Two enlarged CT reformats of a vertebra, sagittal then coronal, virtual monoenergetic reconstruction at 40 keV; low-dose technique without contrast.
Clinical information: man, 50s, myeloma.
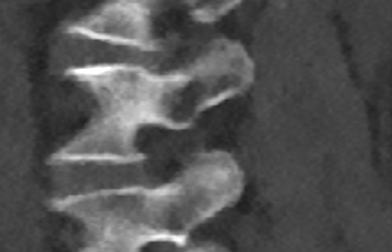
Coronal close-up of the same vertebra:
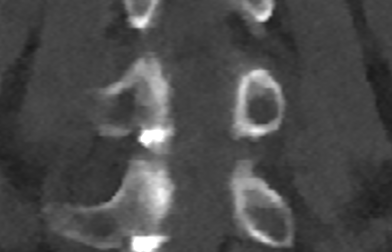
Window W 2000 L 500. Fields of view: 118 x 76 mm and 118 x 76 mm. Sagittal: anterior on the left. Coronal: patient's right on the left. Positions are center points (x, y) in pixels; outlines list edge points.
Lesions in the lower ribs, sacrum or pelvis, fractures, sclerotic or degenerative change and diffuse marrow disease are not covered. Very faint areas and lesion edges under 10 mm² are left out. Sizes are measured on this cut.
The pictures show the lumbar spine.
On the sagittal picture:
| Finding | Size | Location |
|---|---|---|
| lytic lesion | 1.4 x 0.6 cm | outline (191, 81) (203, 85) (204, 91) (194, 101) (194, 109) (190, 116) (176, 120) (173, 118) (172, 110) (182, 101) (181, 92) |
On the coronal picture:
| Label | Size on this cut | Position |
|---|---|---|
| lytic lesion | 1.2 x 0.8 cm | center (122, 106) |
| lytic lesion | 0.8 x 0.7 cm | center (261, 111) |
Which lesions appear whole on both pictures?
Sagittal center (188, 100) matches coronal center (122, 106); AP 10 mm, transverse 8 mm, craniocaudal 12 mm.